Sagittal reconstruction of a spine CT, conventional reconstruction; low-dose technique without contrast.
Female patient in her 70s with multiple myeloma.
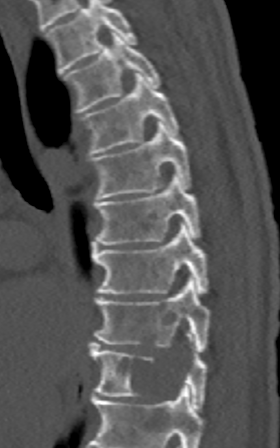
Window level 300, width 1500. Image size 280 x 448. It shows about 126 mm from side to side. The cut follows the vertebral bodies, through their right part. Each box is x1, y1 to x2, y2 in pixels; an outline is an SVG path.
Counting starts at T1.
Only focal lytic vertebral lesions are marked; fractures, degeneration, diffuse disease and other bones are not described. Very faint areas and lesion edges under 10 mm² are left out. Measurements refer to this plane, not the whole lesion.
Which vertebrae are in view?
Levels shown: T1 to T10.
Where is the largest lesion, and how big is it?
Focal osteolytic lesion, 34 by 18 mm, seen as 2 separate areas, of which the first was measured, outline M157 355H188L191 358V366L180 383L162 381L151 393L141 395L131 386V376L122 375L119 371L120 363L125 358L129 360L139 358L151 363Z and x1=103 y1=382 x2=112 y2=391.
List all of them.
- Focal osteolytic lesion, 7 by 3 mm, at x1=59 y1=45 x2=69 y2=59.
- Focal osteolytic lesion, 6 by 5 mm, at x1=90 y1=85 x2=102 y2=96.
- Focal osteolytic lesion, 6 by 3 mm, at x1=112 y1=129 x2=125 y2=136.
- Focal osteolytic lesion, 4 by 3 mm, at x1=109 y1=220 x2=117 y2=227.
- Focal osteolytic lesion, 6 by 4 mm, at x1=140 y1=221 x2=153 y2=231.
- Focal osteolytic lesion, 8 by 3 mm, at x1=116 y1=307 x2=123 y2=323.
- Focal osteolytic lesion, 9 by 3 mm, at x1=131 y1=317 x2=147 y2=330.
- Focal osteolytic lesion, 6 by 3 mm, at x1=142 y1=337 x2=154 y2=343.
- Focal osteolytic lesion, 7 by 5 mm, at x1=162 y1=311 x2=176 y2=323.
- Focal osteolytic lesion, 34 by 18 mm, seen as 2 separate areas, of which the first was measured, outline M157 355H188L191 358V366L180 383L162 381L151 393L141 395L131 386V376L122 375L119 371L120 363L125 358L129 360L139 358L151 363Z and x1=103 y1=382 x2=112 y2=391.
- Focal osteolytic lesion, 4 by 3 mm, at x1=129 y1=428 x2=136 y2=437.
- Focal osteolytic lesion, 12 by 9 mm, at x1=144 y1=409 x2=168 y2=432.